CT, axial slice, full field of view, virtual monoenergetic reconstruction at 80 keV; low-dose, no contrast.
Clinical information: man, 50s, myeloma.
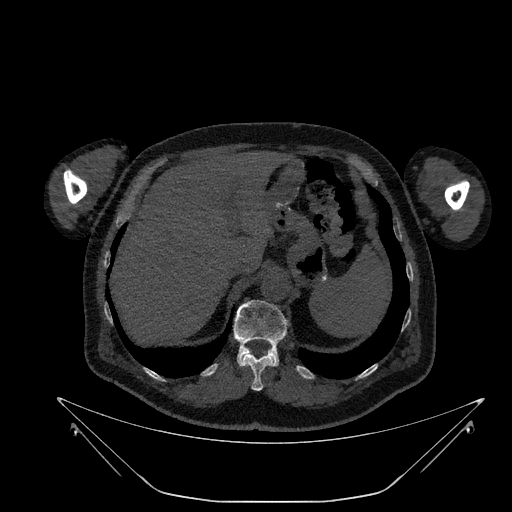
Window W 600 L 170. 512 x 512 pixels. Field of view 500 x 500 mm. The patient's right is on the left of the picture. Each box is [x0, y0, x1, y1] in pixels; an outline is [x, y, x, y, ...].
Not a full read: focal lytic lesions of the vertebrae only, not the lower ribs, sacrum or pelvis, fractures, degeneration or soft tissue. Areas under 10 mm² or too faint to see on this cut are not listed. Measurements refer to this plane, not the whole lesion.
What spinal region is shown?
Thoracic and lumbar spine.
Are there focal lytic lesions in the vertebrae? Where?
Osteolytic lesion, 1.5 x 1.0 cm, seen as 2 separate areas, of which the first was measured, [242, 308, 256, 317] and [258, 308, 262, 317].